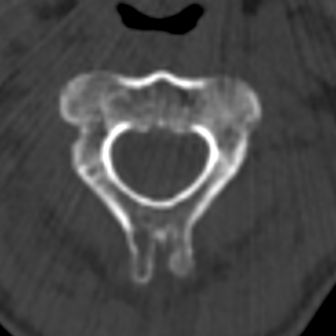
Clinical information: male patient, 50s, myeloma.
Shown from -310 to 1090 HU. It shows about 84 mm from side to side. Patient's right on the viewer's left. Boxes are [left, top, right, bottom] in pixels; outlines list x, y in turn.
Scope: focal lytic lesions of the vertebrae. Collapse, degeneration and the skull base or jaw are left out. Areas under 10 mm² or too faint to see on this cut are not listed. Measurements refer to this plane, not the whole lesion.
Axial CT of the spine, zoomed in, conventional reconstruction; low-dose technique without contrast.
The slice passes through C2.
Spine lesions on this image:
| Finding | Size | Location |
|---|---|---|
| focal osteolytic lesion | 6 by 3 mm | [93, 123, 106, 148] |
| focal osteolytic lesion | 11 by 3 mm | in 2 parts (size of the first), outline [157, 82, 168, 82, 172, 89, 193, 93, 194, 101, 189, 105, 172, 92, 163, 94, 157, 91] and [123, 89, 147, 106] |